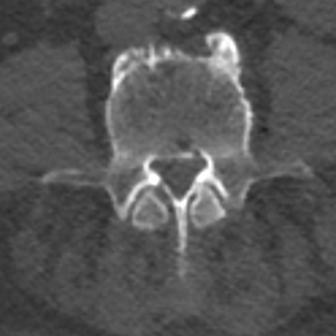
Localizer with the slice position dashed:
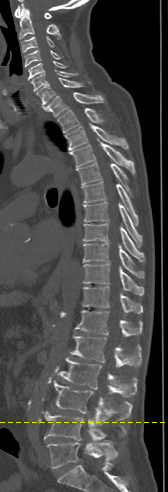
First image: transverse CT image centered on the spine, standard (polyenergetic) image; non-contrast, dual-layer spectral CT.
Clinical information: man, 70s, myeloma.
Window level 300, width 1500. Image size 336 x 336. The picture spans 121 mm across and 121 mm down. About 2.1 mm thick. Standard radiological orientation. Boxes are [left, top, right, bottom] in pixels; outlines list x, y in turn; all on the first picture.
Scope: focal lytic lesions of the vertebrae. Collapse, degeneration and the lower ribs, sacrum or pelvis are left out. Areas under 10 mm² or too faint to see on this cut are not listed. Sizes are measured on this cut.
The slice cuts parts of L3 and L4.
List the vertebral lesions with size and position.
| Finding | Size | Location |
|---|---|---|
| focal osteolytic lesion | 5 x 3 mm | [165, 66, 175, 75] |
| focal osteolytic lesion | 5 x 4 mm | [176, 139, 189, 149] |